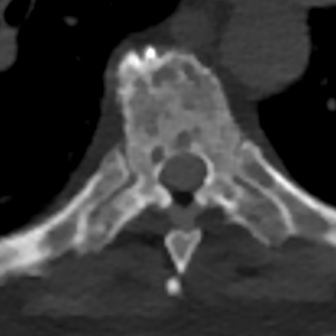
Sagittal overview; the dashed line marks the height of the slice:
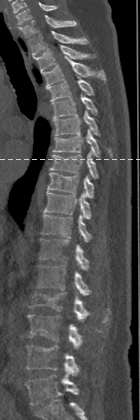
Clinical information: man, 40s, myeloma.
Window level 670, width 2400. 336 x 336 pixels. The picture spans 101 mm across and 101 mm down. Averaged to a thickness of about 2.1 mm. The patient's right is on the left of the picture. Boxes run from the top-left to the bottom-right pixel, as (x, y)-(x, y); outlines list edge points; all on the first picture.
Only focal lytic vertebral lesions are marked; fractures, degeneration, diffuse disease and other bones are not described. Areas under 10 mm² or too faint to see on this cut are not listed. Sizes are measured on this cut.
First image: axial CT of the spine, zoomed in, 40 keV virtual monoenergetic image; low-dose technique without contrast.
Levels in the slice: T7 and T8.
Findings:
- 8 by 5 mm lytic lesion, at (152, 68)-(174, 86).
- 5 by 3 mm lytic lesion, at (152, 146)-(163, 161).
- 6 by 4 mm lytic lesion, at (175, 131)-(190, 148).
- 7 by 3 mm lytic lesion, at (184, 65)-(200, 86).